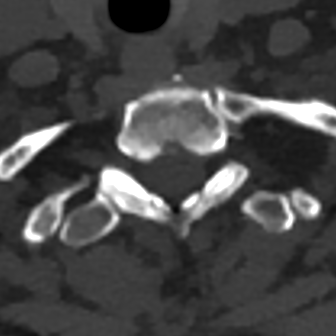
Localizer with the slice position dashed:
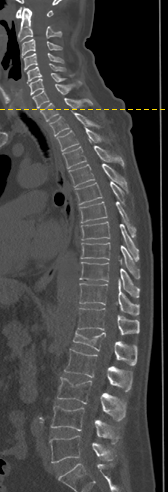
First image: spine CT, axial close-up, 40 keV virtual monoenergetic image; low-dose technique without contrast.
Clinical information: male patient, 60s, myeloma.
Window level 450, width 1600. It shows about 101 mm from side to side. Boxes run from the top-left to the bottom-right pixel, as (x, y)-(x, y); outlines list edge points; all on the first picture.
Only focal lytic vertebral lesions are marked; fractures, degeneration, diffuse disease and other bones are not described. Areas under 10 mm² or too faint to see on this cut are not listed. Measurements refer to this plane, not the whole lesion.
The slice cuts parts of T1 and T2.
Spine lesions on this image:
11 x 5 mm focal osteolytic lesion, outline (187, 101) (203, 104) (216, 122) (213, 125) (206, 125) (197, 113) (183, 108).
Summary: one focal osteolytic lesion.